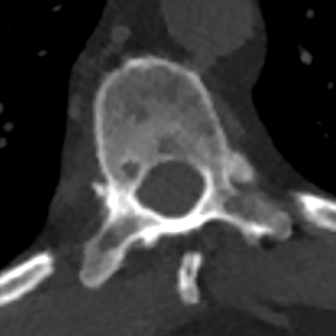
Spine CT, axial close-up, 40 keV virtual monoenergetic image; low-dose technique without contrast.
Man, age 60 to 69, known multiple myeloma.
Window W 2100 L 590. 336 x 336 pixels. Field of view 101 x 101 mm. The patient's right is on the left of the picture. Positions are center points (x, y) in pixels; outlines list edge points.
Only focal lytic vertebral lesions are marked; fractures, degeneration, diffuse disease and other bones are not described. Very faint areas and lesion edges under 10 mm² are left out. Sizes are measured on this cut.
The slice lies in the thoracic spine.
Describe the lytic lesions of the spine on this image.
6 x 5 mm osteolytic lesion, at center (131, 170). 5 x 4 mm osteolytic lesion, at center (139, 113).
Total: two osteolytic lesions.